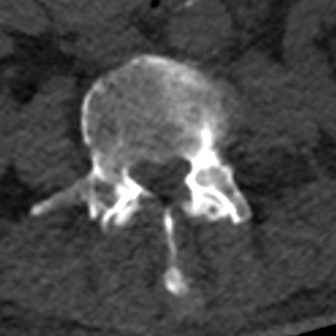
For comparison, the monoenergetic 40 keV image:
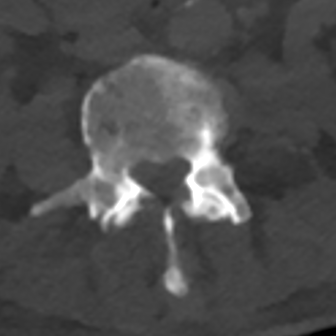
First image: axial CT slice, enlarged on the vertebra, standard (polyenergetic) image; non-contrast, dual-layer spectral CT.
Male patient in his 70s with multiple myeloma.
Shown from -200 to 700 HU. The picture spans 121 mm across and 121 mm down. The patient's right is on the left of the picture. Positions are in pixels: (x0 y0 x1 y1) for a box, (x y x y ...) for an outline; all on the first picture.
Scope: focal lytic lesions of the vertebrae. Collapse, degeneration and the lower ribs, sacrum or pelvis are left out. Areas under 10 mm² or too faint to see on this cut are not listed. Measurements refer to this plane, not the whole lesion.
Region: lumbar spine.
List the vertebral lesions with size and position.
[{"label": "osteolytic lesion", "size": "0.8 x 0.6 cm", "location": "in 2 parts (size of the first), (109 79 129 97) and (101 122 116 135)"}]